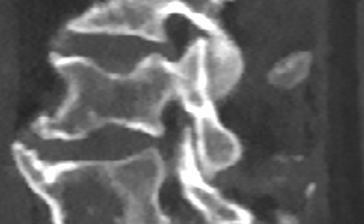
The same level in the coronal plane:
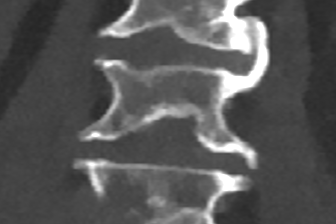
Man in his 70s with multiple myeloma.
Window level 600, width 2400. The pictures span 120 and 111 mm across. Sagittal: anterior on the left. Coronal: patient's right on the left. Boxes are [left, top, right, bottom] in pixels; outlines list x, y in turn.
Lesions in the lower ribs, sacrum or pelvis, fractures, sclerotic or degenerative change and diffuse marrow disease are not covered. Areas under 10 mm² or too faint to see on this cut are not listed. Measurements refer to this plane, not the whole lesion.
Spine CT, one level in sagittal and coronal reformats, virtual monoenergetic reconstruction at 40 keV; low-dose technique without contrast.
Lumbar spine.
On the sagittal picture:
Lytic lesion, 20 x 11 mm, at [79, 81, 136, 117].
Lytic lesion, partly visible, at [61, 175, 122, 223].
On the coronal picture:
Lytic lesion, 16 x 10 mm, at [113, 82, 156, 119].
Lytic lesion, partly visible, seen as 2 separate areas, [101, 169, 153, 223] and [172, 173, 206, 207].
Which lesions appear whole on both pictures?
The lesion at [79, 81, 136, 117] (sagittal) is the one at [113, 82, 156, 119] (coronal): 19 mm front to back, 14 mm side to side, 12 mm tall.